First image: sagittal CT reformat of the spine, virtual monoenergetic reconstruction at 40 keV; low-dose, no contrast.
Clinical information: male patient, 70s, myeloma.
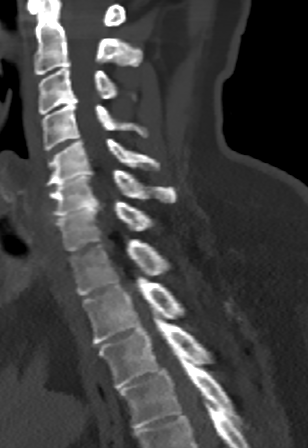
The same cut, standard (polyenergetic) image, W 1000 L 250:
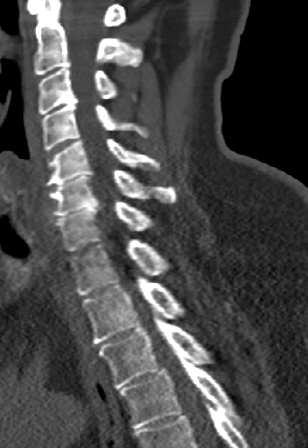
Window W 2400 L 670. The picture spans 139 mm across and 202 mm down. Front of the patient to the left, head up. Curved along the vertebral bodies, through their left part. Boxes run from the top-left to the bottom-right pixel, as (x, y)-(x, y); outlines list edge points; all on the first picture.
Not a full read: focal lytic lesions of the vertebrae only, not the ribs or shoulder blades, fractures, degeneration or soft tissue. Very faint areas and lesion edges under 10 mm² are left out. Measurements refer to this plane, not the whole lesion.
The image shows C1 to T5.
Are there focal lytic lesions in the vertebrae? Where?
No lytic lesion is recorded on this cut.